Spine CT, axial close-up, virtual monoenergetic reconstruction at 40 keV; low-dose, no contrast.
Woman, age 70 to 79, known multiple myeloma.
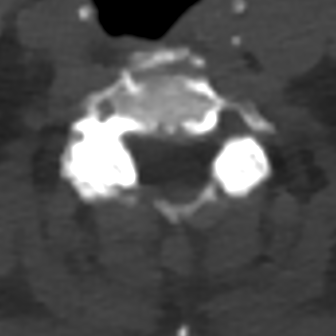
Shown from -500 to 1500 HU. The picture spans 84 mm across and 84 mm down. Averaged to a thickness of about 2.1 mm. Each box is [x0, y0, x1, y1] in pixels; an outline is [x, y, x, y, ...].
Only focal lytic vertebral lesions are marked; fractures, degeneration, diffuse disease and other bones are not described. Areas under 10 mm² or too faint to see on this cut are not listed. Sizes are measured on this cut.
Region: cervical spine.
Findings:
No lytic lesion is recorded on this cut.